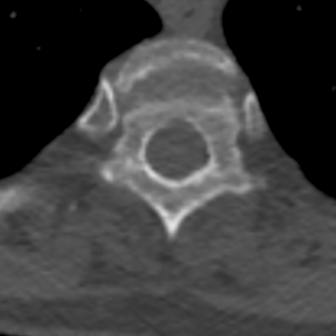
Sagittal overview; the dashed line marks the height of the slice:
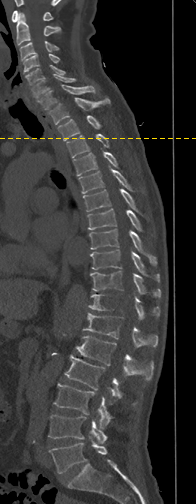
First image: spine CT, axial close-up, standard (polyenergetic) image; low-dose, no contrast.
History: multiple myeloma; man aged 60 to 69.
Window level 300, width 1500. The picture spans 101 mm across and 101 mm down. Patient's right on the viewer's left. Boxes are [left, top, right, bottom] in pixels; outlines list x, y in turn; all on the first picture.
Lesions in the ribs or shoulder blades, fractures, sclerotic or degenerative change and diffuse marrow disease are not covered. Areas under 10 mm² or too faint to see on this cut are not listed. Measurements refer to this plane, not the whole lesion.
The slice cuts parts of T2 and T3.
The vertebra's cross-section is at [100, 96, 257, 233].
Findings:
No lytic lesion was outlined on this cut.